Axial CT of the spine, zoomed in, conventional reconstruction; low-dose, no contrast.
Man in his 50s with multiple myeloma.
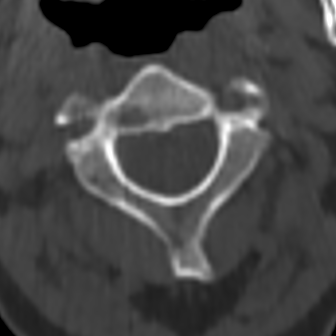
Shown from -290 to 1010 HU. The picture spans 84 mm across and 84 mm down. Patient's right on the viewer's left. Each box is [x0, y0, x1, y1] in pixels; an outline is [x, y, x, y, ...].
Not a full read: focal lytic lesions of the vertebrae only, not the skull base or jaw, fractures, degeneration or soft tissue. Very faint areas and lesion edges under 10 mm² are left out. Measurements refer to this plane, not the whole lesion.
Level: C2.
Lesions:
0.7 x 0.4 cm focal osteolytic lesion, at [117, 108, 143, 123].
Total: one focal osteolytic lesion.